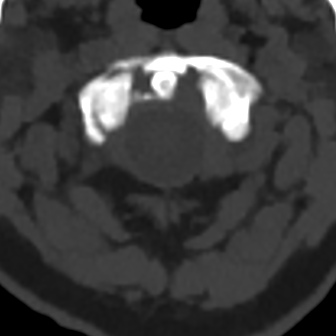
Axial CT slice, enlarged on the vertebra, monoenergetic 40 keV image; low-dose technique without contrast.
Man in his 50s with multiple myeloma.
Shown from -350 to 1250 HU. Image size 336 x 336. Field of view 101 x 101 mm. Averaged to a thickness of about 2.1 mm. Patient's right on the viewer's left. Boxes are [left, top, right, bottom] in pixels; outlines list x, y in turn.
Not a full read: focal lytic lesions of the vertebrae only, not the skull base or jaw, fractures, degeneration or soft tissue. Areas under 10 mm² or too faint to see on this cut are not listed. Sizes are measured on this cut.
The slice cuts parts of C1 and C2.
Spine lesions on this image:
No lytic lesion was outlined on this cut.